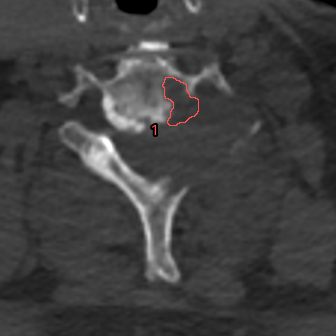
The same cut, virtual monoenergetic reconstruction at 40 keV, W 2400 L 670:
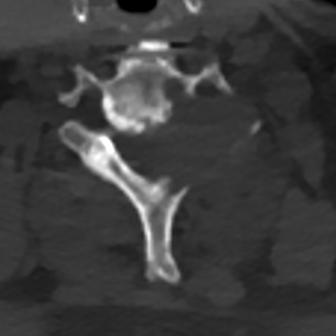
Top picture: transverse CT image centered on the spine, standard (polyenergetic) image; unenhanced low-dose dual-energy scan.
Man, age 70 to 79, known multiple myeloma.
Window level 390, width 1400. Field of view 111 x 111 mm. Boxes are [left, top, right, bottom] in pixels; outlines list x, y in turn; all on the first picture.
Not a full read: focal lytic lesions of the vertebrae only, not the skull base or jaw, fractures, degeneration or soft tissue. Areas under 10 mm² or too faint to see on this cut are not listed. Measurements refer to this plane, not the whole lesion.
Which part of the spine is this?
The slice lies in the cervical spine.
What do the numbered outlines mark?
1. Focal lytic lesion, 16 x 11 mm, at [163, 78, 197, 124].